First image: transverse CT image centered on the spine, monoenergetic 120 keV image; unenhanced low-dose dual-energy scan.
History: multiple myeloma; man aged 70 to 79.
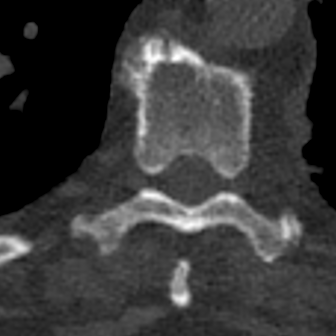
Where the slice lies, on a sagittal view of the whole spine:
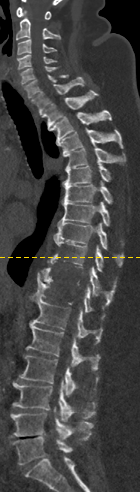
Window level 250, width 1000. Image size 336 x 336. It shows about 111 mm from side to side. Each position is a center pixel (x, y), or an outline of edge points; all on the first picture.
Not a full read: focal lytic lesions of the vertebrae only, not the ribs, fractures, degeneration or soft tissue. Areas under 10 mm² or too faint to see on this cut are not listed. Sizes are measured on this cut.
Levels in the slice: T8 and T9.
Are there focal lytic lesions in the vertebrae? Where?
- Focal lytic lesion, 15 x 9 mm, at center (173, 77).